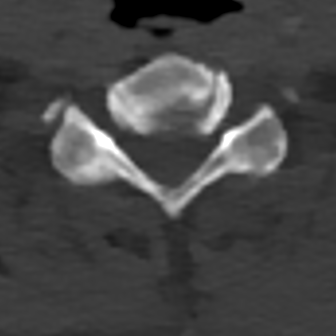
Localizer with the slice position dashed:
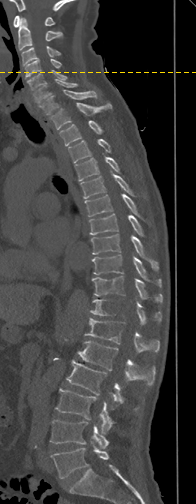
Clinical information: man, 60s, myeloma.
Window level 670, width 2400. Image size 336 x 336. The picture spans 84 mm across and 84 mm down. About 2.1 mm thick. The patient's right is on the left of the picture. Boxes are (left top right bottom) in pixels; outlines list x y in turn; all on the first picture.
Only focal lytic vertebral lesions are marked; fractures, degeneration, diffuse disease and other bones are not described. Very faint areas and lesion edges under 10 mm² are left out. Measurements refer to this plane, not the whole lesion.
Top picture: transverse CT image centered on the spine, 40 keV virtual monoenergetic image; unenhanced low-dose dual-energy scan.
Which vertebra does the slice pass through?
The slice cuts parts of C4 and C5.
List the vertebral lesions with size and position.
No focal lytic lesion is marked on this image.